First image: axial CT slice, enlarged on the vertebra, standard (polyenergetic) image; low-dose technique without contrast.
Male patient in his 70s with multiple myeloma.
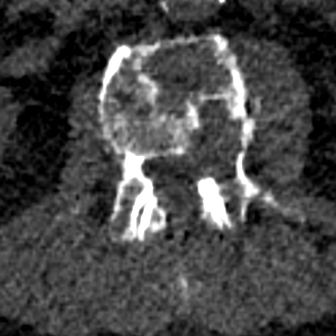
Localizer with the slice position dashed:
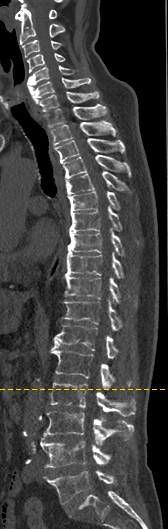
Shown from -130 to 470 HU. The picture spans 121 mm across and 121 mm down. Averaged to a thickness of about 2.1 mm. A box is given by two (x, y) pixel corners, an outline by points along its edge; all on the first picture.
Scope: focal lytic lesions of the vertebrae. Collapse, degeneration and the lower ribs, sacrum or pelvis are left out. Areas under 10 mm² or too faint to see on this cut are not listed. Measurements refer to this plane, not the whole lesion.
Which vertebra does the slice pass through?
Levels in the slice: L1 and L2.
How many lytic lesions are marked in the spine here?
Three lytic lesions.
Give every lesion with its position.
- 14 by 9 mm lytic lesion, outline (117, 91) (126, 94) (133, 93) (135, 106) (141, 108) (147, 105) (150, 108) (148, 114) (139, 120) (134, 115) (125, 112) (113, 112) (111, 105) (116, 100) (114, 93); attenuation near 30 HU.
- 9 by 5 mm lytic lesion, at (120, 60)-(135, 85).
- 30 by 25 mm lytic lesion, in 2 parts (size of the first), outline (199, 40) (210, 45) (216, 62) (227, 76) (216, 90) (190, 91) (184, 100) (183, 115) (170, 115) (160, 108) (157, 99) (160, 84) (144, 70) (144, 63) (161, 48) and outline (210, 100) (221, 100) (227, 116) (241, 124) (238, 130) (241, 148) (235, 155) (232, 166) (227, 168) (190, 149) (190, 136) (199, 132) (204, 123) (201, 109); attenuation near 30 HU.